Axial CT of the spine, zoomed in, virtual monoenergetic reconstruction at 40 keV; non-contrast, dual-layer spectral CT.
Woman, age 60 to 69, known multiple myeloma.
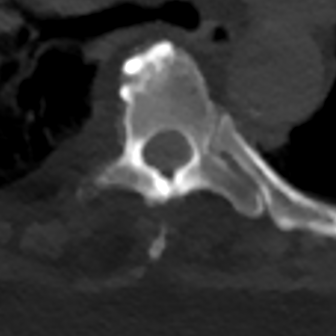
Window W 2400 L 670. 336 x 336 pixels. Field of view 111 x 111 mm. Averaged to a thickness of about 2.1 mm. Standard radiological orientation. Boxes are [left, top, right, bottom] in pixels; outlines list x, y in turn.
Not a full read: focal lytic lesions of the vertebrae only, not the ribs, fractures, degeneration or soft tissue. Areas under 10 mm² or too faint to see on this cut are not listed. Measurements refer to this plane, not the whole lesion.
Region: thoracic spine.
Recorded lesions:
No lytic lesion is recorded on this cut.